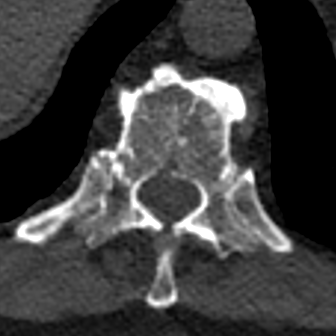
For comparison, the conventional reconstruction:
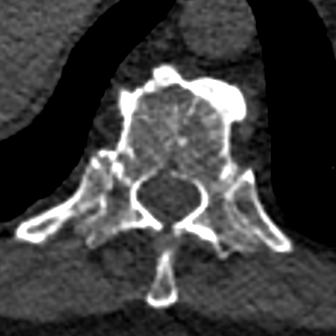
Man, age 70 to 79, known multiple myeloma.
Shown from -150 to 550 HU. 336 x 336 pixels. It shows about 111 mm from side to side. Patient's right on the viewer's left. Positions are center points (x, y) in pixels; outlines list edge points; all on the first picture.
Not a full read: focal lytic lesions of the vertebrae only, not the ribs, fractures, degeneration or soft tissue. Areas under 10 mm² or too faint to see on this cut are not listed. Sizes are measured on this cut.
First image: axial CT slice, enlarged on the vertebra, monoenergetic 80 keV image; low-dose technique without contrast.
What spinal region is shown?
Thoracic spine.
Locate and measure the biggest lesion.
16 x 7 mm osteolytic lesion, in 2 parts (size of the first), center (167, 97) and center (189, 125).
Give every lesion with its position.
- 11 x 5 mm osteolytic lesion, at center (118, 198).
- 16 x 7 mm osteolytic lesion, in 2 parts (size of the first), center (167, 97) and center (189, 125).